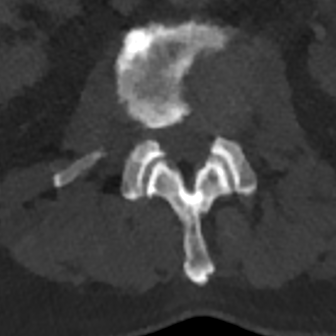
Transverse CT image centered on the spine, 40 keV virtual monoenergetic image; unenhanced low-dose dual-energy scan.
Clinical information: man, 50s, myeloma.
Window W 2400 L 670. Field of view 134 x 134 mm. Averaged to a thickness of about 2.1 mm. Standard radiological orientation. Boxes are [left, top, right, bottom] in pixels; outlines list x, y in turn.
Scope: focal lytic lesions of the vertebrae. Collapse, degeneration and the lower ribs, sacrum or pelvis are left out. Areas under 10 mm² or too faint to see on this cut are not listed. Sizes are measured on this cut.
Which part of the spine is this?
Lumbar spine.
Levels in the slice: L2 and L3.
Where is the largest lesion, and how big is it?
No focal lytic lesion is marked on this image.